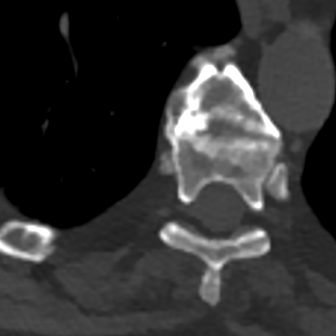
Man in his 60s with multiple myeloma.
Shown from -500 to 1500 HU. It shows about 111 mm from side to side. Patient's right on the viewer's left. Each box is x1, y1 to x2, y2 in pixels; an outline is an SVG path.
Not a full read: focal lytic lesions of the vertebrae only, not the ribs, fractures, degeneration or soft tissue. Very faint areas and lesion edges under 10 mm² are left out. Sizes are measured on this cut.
Axial CT slice, enlarged on the vertebra, virtual monoenergetic reconstruction at 40 keV; low-dose technique without contrast.
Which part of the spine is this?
Thoracic spine.
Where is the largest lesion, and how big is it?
No lytic lesion is recorded on this cut.